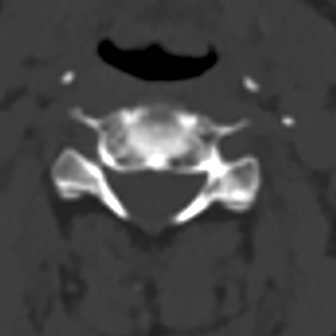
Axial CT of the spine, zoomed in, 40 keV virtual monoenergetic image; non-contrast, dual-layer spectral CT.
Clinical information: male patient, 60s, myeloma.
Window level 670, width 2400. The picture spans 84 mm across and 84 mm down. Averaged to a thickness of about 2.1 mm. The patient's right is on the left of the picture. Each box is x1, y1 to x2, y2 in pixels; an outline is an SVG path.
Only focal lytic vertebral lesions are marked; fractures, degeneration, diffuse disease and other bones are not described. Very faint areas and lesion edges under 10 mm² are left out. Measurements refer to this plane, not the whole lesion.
Region: cervical spine.
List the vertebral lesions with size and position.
| Label | Size on this cut | Position |
|---|---|---|
| focal lytic lesion | 7 mm | x1=169 y1=152 x2=195 y2=165 |